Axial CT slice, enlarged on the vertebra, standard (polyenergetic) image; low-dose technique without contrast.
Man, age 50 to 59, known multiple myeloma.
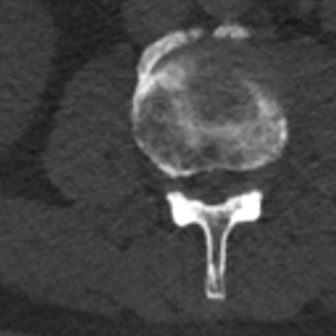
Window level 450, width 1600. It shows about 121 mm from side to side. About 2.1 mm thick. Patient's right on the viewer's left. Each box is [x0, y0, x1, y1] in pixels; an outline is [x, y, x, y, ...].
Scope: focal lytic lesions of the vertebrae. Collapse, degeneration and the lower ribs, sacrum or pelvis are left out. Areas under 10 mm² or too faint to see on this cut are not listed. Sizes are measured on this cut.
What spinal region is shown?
Region: lumbar spine.
Level: L3.
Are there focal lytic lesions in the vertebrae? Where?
- Osteolytic lesion, 11 mm, at [148, 121, 168, 144].